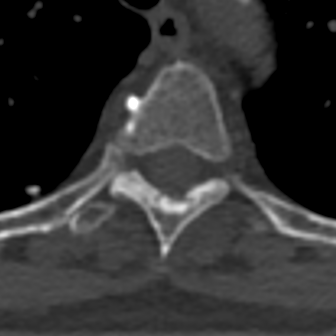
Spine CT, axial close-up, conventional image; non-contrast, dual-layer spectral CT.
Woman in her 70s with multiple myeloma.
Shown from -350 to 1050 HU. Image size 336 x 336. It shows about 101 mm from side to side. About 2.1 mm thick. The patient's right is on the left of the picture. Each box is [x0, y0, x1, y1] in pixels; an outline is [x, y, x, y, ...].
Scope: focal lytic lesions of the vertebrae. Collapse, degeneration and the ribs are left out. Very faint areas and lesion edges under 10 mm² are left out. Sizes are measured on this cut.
The slice lies in the thoracic spine.
Vertebra: [113, 61, 231, 255].
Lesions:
No focal lytic lesion is marked on this image.